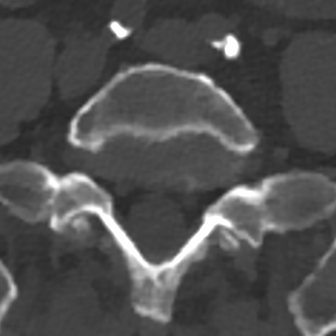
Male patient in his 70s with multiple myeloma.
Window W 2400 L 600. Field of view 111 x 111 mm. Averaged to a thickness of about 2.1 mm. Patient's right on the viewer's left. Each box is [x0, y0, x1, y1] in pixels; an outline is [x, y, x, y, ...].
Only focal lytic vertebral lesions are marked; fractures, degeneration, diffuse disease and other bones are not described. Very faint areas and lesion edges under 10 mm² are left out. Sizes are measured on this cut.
Spine CT, axial close-up, virtual monoenergetic reconstruction at 40 keV; low-dose, no contrast.
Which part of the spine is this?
The slice lies in the lumbar spine.
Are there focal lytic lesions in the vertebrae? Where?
No lytic lesion was outlined on this cut.